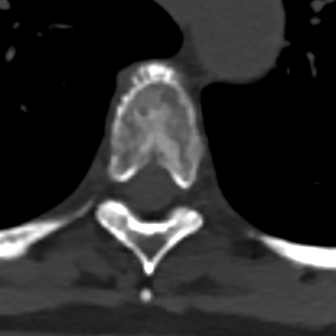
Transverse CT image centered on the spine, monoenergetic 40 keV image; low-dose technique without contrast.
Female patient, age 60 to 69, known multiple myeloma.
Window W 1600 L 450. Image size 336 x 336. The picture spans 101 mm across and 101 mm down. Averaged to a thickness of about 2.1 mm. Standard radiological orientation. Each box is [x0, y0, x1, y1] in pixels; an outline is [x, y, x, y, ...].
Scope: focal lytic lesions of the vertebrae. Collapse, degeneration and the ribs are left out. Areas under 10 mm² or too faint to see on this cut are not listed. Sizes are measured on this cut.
Region: thoracic spine.
The vertebra's cross-section is at [98, 65, 201, 274].
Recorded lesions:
Focal osteolytic lesion, 7 by 4 mm, at [163, 87, 177, 108].